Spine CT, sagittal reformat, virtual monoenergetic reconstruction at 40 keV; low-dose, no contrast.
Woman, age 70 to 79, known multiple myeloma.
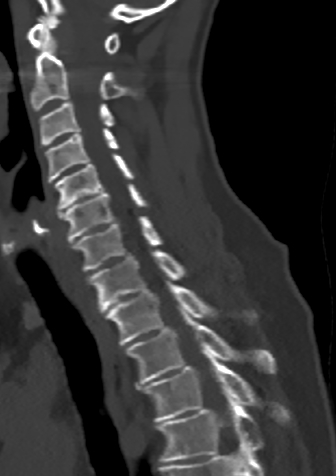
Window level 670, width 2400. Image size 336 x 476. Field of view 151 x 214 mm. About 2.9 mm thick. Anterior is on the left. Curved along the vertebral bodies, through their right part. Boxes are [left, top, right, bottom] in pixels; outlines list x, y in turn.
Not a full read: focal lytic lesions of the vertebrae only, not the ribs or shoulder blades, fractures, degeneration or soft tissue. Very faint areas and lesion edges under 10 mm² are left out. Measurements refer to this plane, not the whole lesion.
The image shows C1 to T6.
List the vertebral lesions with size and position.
| Label | Size on this cut | Position |
|---|---|---|
| osteolytic lesion | 0.4 x 0.3 cm | [107, 86, 113, 95] |
| osteolytic lesion | 0.5 x 0.2 cm | [99, 204, 104, 215] |
| osteolytic lesion | 0.4 x 0.3 cm | [203, 334, 211, 341] |
| osteolytic lesion | 1.0 x 0.4 cm | [241, 419, 256, 437] |
| osteolytic lesion | partly shown | [199, 466, 211, 475] |